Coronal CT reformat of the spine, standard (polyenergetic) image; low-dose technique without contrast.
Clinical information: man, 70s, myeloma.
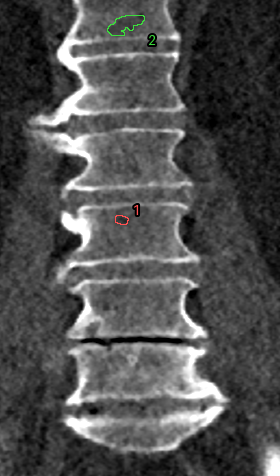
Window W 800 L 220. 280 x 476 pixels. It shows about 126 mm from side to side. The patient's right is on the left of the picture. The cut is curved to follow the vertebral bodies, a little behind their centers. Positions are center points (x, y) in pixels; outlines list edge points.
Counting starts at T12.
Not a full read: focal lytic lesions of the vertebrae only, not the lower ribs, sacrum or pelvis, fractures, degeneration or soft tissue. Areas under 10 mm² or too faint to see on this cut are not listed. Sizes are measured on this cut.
Vertebrae in view: T12 to L5.
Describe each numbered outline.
1. 5 by 3 mm osteolytic lesion, at center (121, 219).
2. 17 by 7 mm osteolytic lesion, at center (125, 25).